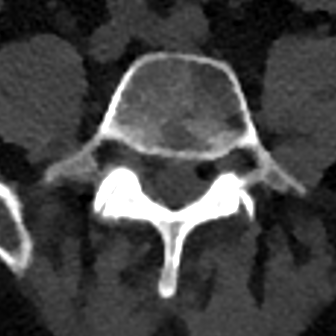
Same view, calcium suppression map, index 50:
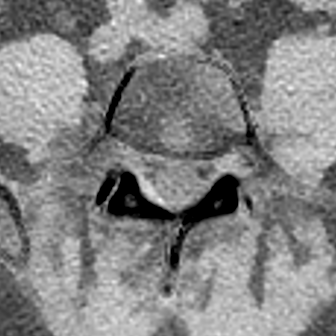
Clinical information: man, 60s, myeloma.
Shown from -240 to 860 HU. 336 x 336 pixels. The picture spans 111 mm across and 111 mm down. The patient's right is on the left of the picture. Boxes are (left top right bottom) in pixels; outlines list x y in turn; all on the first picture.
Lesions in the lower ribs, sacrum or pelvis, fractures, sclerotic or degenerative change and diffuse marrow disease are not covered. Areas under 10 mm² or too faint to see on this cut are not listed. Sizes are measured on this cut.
First image: axial CT slice, enlarged on the vertebra, 40 keV virtual monoenergetic image; non-contrast, dual-layer spectral CT.
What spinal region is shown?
Region: lumbar spine.
The vertebra's cross-section is at (45 52 301 297).
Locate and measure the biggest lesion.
Lytic lesion, 11 x 8 mm, at (164 125 196 150).
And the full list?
Lytic lesion, 11 x 8 mm, at (164 125 196 150).
Lytic lesion, 6 x 4 mm, at (226 116 243 127).